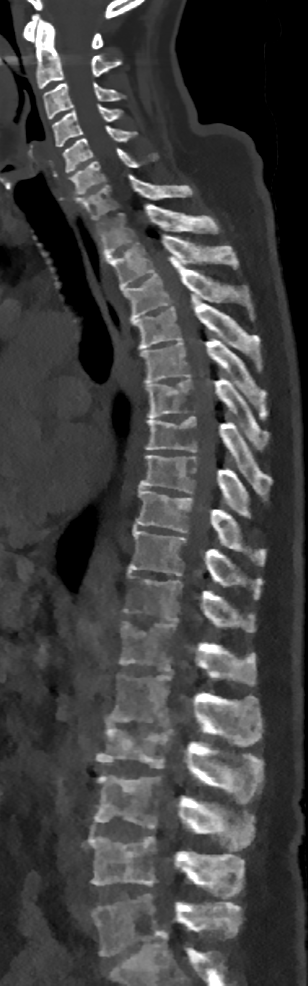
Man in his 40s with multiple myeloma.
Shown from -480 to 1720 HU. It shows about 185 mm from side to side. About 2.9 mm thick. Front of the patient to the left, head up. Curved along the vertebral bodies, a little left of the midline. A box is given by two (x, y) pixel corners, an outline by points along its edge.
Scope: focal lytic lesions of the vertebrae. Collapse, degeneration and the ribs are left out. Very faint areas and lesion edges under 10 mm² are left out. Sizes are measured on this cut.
Sagittal reconstruction of a spine CT, virtual monoenergetic reconstruction at 40 keV; non-contrast, dual-layer spectral CT.
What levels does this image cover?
The image shows C1 to L5.
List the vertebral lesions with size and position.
0.6 x 0.4 cm lytic lesion, at (42, 56)-(48, 65).
0.7 x 0.4 cm lytic lesion, at (88, 204)-(95, 214).
0.6 x 0.3 cm lytic lesion, at (153, 390)-(157, 399).
1.7 x 0.9 cm lytic lesion, in 2 parts (size of the first), (179, 388)-(196, 411) and (166, 397)-(172, 407).
1.4 x 1.0 cm lytic lesion, at (175, 427)-(198, 445).
0.9 x 0.5 cm lytic lesion, at (186, 460)-(194, 473).
1.0 x 0.6 cm lytic lesion, at (177, 543)-(186, 557).
1.2 x 0.9 cm lytic lesion, at (128, 579)-(145, 593).
1.1 x 0.6 cm lytic lesion, at (129, 600)-(143, 610).
1.6 x 1.0 cm lytic lesion, at (108, 793)-(134, 810).
1.1 x 0.6 cm lytic lesion, at (107, 864)-(124, 874).
0.7 x 0.6 cm lytic lesion, at (99, 911)-(110, 922).
1.6 x 1.1 cm lytic lesion, at (134, 911)-(152, 935).